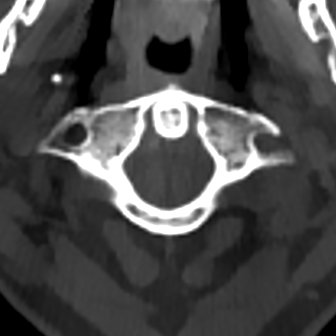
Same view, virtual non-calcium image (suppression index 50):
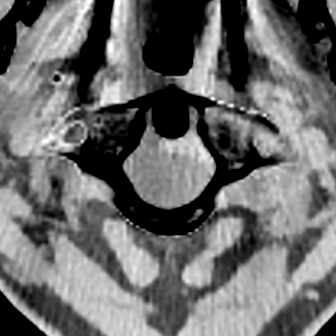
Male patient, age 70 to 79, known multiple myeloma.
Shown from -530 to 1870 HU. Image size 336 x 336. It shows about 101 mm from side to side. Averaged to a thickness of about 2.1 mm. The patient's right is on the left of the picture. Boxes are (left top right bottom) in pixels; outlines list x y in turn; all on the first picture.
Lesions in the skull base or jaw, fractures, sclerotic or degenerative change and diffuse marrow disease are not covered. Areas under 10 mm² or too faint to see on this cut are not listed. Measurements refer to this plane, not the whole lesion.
First image: transverse CT image centered on the spine, virtual monoenergetic reconstruction at 40 keV; non-contrast, dual-layer spectral CT.
The slice cuts parts of C1 and C2.
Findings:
No lytic lesion is recorded on this cut.